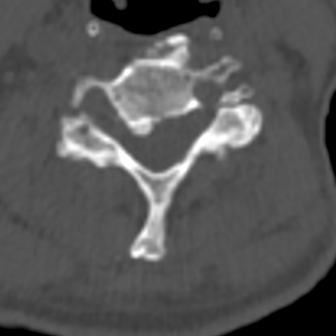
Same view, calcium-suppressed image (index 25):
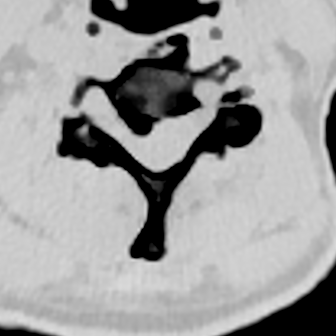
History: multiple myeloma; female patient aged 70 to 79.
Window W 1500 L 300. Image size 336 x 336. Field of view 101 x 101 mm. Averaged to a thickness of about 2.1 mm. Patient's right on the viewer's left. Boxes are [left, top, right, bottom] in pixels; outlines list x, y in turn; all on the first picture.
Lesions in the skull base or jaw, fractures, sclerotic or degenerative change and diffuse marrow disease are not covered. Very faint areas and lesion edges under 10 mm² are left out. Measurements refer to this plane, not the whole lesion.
First image: axial CT slice, enlarged on the vertebra, conventional reconstruction; unenhanced low-dose dual-energy scan.
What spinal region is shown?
The slice lies in the cervical spine.
The slice cuts parts of C5 and C6.
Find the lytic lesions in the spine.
No lytic lesion is recorded on this cut.